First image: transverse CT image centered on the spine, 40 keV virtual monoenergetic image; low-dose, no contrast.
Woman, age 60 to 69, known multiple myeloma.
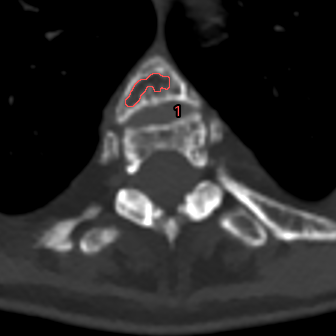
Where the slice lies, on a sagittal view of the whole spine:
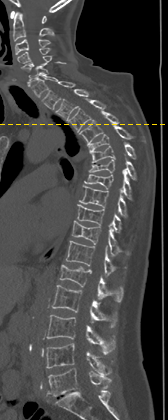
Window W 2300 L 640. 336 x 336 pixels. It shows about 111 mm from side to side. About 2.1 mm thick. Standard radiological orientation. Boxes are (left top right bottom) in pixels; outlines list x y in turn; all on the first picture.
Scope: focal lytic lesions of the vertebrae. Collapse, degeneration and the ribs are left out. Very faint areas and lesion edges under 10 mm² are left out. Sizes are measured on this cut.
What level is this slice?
The slice cuts parts of T3, T4 and T5.
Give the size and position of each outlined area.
1. Lytic lesion, 1.6 x 0.6 cm, outline (153 74 167 77 168 86 166 88 161 86 159 90 155 90 152 85 147 85 138 99 132 105 128 105 126 100 135 85).